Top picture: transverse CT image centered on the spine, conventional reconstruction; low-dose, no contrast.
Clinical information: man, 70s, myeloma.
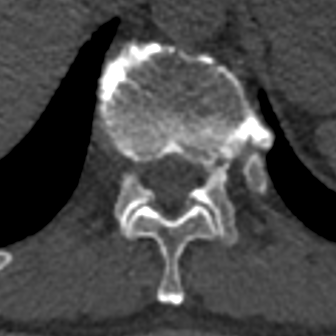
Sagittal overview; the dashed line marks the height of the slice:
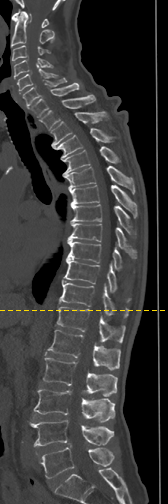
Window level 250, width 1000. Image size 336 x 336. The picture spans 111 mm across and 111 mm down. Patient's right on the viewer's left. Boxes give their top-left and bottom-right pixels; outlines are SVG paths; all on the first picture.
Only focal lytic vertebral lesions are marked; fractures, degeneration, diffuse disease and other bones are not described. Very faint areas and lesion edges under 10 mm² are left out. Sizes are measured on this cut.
The slice cuts parts of T11 and T12.
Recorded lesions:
11 x 7 mm focal lytic lesion, at x1=158 y1=58 x2=190 y2=80; attenuation near 30 HU.